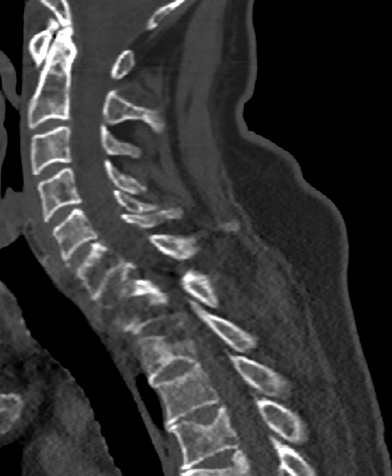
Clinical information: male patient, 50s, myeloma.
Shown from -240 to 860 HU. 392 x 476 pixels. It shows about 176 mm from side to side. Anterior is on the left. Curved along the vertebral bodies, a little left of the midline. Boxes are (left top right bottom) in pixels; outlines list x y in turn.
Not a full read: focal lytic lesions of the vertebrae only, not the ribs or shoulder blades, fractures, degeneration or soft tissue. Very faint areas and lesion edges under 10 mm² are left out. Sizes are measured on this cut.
Sagittal reconstruction of a spine CT, standard (polyenergetic) image; low-dose, no contrast.
Levels shown: C1 to T5.
Recorded lesions:
13 x 10 mm focal lytic lesion, at (40 75 63 97); about 80 HU inside. Focal lytic lesion, 9 x 5 mm, at (56 183 69 200). Focal lytic lesion, 17 x 10 mm, seen as 5 separate areas, of which the first was measured, (149 318 185 343), outline (106 252 114 254 117 262 104 272 100 282 93 289 88 283 86 272 97 263), outline (114 275 118 276 118 287 116 289 118 298 124 301 130 297 133 298 133 303 126 309 121 306 115 307 113 305 104 304 101 300 108 288 108 281), (137 307 159 320) and (130 268 144 279); about 20 HU inside. 8 x 6 mm focal lytic lesion, at (145 348 157 363). 6 x 6 mm focal lytic lesion, seen as 2 separate areas, of which the first was measured, (183 430 196 443) and (202 445 211 451). 11 x 6 mm focal lytic lesion, at (219 432 242 444).
Summary: six focal lytic lesions. The largest measures 17 x 10 mm.